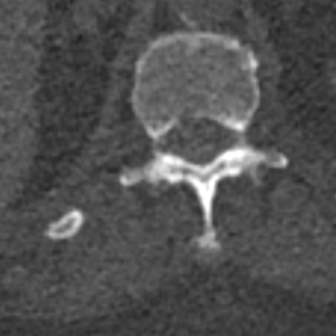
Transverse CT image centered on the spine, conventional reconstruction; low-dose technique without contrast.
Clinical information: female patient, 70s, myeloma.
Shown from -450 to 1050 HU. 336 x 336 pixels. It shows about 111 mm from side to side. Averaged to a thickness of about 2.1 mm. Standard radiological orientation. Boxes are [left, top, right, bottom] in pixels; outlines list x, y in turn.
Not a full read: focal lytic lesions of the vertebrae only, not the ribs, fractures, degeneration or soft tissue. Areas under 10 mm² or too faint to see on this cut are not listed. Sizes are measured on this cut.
Thoracic spine.
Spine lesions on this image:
No lytic lesion was outlined on this cut.